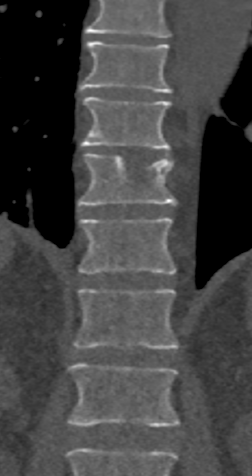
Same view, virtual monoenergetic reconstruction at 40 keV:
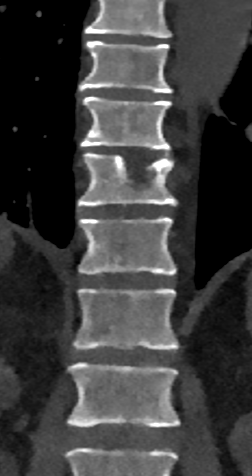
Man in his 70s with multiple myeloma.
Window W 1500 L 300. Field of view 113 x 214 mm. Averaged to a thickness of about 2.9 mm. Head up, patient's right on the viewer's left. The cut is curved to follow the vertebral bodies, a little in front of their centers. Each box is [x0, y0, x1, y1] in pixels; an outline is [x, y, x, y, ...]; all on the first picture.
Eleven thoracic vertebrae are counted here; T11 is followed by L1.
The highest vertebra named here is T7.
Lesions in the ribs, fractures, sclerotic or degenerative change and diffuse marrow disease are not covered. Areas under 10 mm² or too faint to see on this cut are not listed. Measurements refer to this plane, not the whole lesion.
Top picture: coronal CT reformat of the spine, conventional reconstruction; non-contrast, dual-layer spectral CT.
Vertebrae in view: T7 to L3.
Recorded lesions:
No focal lytic lesion is marked on this image.